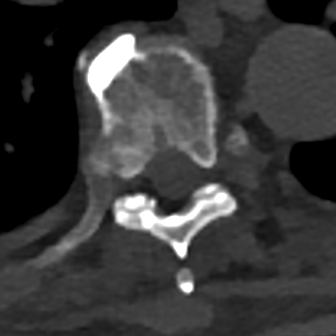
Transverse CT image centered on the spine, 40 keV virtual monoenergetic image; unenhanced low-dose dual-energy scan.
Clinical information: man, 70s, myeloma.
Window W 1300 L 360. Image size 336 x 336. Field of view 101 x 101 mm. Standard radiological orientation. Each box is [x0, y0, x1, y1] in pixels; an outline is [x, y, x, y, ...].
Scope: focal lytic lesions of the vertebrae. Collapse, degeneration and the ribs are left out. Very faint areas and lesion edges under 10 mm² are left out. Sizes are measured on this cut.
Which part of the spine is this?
The slice lies in the thoracic spine.
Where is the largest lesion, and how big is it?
- 14 mm osteolytic lesion, outline [162, 57, 176, 58, 173, 73, 166, 86, 165, 97, 149, 88, 147, 82, 137, 82, 132, 68, 132, 65, 137, 63, 149, 70, 148, 82, 151, 83, 158, 69, 158, 61].